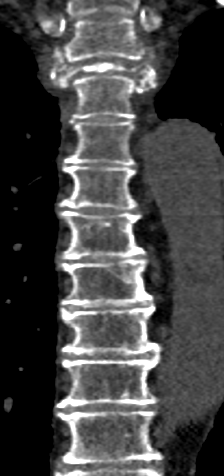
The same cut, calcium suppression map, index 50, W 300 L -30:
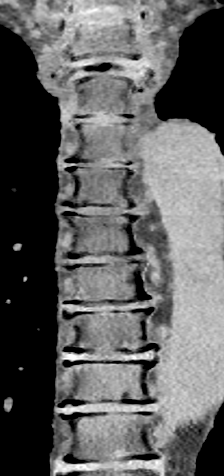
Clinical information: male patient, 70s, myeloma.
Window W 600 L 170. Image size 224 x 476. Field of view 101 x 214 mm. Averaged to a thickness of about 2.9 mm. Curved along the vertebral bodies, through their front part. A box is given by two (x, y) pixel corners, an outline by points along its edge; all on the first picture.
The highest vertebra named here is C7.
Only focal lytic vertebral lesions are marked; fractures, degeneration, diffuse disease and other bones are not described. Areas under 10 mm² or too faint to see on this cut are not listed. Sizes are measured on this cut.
Top picture: coronal CT reformat of the spine, conventional image; low-dose technique without contrast.
The image shows C7 to T11.
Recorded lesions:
- 15 by 11 mm focal lytic lesion, at (106, 318)-(135, 342); mean about 40 HU.
- 6 by 3 mm focal lytic lesion, in 2 parts (size of the first), (110, 383)-(123, 390) and (108, 376)-(122, 380).
- 12 by 7 mm focal lytic lesion, at (80, 420)-(105, 437); mean about 40 HU.